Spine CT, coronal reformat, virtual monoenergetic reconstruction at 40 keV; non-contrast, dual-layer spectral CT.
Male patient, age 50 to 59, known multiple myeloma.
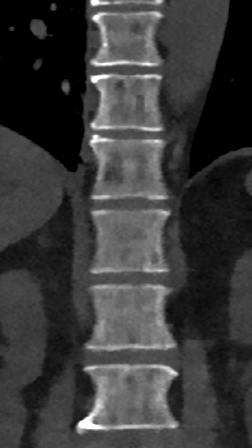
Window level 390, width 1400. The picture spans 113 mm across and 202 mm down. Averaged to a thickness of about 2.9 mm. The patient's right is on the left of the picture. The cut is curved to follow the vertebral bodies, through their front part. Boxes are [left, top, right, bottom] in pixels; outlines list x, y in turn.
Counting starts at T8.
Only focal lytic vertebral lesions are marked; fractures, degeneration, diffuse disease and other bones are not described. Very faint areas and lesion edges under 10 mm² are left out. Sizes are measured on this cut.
Levels shown: T8 to L2.
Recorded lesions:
- Lytic lesion, 7 mm, at [130, 22, 141, 34].
- Lytic lesion, 5 mm, at [114, 81, 124, 90].
- Lytic lesion, 7 mm, at [136, 95, 144, 110].
- Lytic lesion, 14 mm, seen as 2 separate areas, of which the first was measured, [103, 154, 122, 182] and [136, 156, 147, 178].